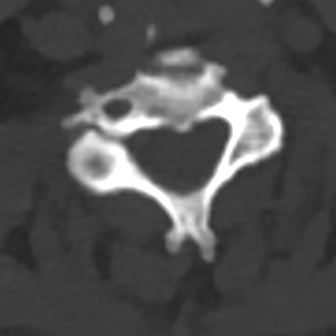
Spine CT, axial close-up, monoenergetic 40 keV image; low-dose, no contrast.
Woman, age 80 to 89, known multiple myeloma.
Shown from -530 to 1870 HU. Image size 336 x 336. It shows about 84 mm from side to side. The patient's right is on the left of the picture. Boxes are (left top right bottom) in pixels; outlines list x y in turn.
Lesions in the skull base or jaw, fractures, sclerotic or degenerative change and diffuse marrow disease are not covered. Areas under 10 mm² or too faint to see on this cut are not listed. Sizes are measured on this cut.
The slice lies in the cervical spine.
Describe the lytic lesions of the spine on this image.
No focal lytic lesion is marked on this image.